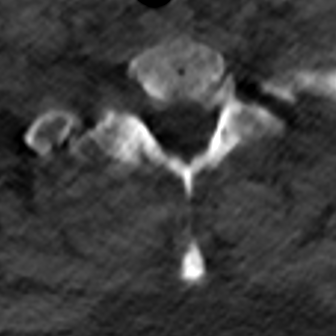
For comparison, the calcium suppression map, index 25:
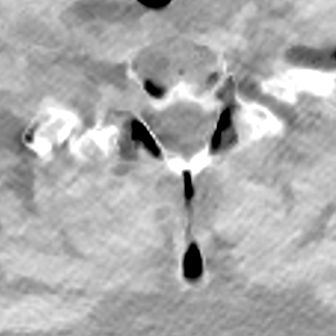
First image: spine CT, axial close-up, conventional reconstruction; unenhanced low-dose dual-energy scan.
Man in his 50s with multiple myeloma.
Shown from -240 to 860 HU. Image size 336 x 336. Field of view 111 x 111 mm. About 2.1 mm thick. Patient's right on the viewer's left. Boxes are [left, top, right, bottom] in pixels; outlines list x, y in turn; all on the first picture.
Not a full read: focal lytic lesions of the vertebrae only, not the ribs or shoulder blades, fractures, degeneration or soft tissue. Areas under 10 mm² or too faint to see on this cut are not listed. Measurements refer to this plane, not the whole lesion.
Region: cervical and thoracic spine.
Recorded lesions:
No lytic lesion is recorded on this cut.